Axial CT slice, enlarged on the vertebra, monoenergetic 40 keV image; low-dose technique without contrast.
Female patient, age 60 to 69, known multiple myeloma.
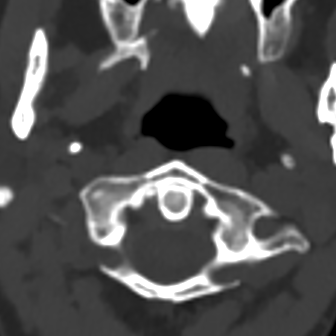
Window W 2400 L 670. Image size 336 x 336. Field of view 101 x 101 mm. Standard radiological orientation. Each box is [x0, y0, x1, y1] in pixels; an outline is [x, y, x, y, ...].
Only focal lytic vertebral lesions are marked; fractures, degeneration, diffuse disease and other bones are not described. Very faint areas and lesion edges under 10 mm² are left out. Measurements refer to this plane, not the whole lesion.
The slice cuts parts of C1 and C2.
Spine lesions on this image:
No focal lytic lesion is marked on this image.